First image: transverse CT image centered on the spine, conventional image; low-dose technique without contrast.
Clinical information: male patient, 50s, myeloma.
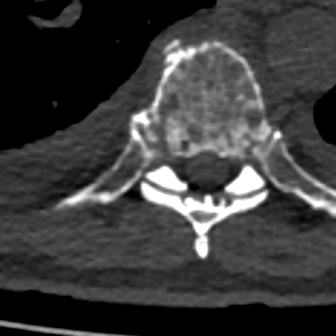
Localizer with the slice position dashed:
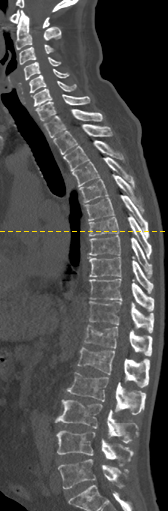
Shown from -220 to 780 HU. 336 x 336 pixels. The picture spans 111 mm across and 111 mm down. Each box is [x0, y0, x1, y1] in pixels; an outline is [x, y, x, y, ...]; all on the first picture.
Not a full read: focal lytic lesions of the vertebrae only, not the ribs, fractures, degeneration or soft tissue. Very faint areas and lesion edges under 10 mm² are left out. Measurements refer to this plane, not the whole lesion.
Levels in the slice: T7 and T8.
T7 lies at [141, 43, 267, 234].
Findings:
[{"label": "focal lytic lesion", "size": "20 x 6 mm", "location": "outline [170, 95, 177, 98, 178, 105, 163, 119, 163, 138, 169, 151, 166, 154, 156, 147, 158, 142, 156, 127, 161, 122, 159, 106, 165, 103]", "density": "about 60 HU inside"},
{"label": "focal lytic lesion", "size": "5 x 3 mm", "location": "[187, 126, 201, 139]"},
{"label": "focal lytic lesion", "size": "7 x 5 mm", "location": "[225, 63, 241, 82]"},
{"label": "focal lytic lesion", "size": "6 x 4 mm", "location": "[248, 112, 261, 127]"}]